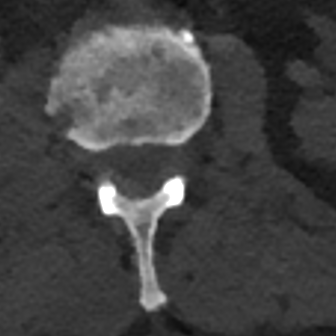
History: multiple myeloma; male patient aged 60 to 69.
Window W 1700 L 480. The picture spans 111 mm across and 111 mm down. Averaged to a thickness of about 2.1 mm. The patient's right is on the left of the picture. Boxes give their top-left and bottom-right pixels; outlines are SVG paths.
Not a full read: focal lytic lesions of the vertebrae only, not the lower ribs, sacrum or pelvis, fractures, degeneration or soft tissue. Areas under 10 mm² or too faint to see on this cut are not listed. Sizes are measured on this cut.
Spine CT, axial close-up, monoenergetic 40 keV image; low-dose technique without contrast.
Lumbar spine.
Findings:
Osteolytic lesion, 9 x 7 mm, outline M66 104L73 108L71 114L73 124L63 130H58L51 123V118Z.
In all, one osteolytic lesion on this image.